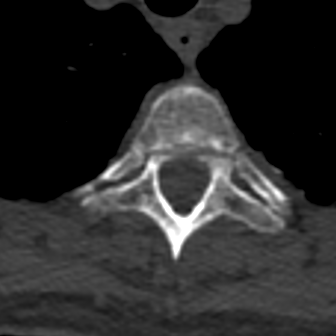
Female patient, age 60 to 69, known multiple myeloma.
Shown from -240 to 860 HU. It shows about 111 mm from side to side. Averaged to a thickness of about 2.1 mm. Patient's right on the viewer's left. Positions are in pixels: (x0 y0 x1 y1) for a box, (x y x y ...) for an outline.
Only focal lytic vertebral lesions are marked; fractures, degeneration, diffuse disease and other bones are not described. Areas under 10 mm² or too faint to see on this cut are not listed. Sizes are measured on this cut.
Axial CT slice, enlarged on the vertebra, conventional image; non-contrast, dual-layer spectral CT.
The slice lies in the thoracic spine.
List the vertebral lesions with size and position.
No lytic lesion was outlined on this cut.